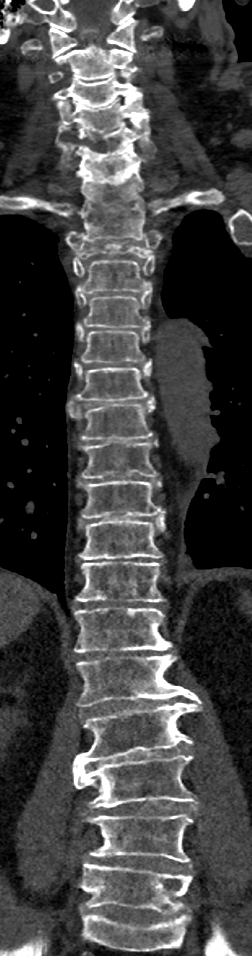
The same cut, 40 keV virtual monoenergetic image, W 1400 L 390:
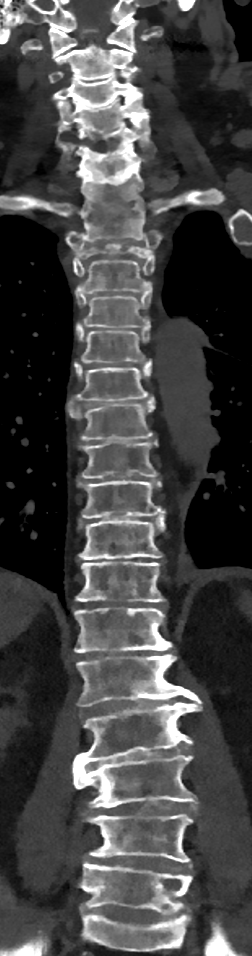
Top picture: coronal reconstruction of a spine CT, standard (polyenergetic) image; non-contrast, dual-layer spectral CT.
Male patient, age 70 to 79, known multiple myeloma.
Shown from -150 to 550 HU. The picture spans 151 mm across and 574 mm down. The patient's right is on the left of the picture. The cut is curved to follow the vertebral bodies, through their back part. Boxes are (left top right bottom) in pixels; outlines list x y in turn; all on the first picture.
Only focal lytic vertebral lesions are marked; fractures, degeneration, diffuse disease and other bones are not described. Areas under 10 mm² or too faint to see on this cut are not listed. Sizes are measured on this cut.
Levels shown: C1 to L5.
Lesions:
- Lytic lesion, 22 x 9 mm, at (83 137 119 152); about 40 HU inside.
- Lytic lesion, 11 x 5 mm, at (91 336 99 353); about 50 HU inside.
- Lytic lesion, 12 x 8 mm, at (128 449 141 468); about 30 HU inside.
- Lytic lesion, 7 x 5 mm, at (96 531 105 540).
- Lytic lesion, 12 x 6 mm, at (163 880 181 890); about 50 HU inside.